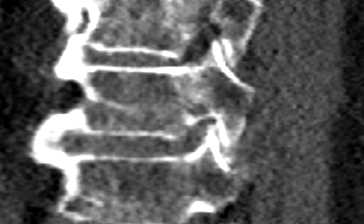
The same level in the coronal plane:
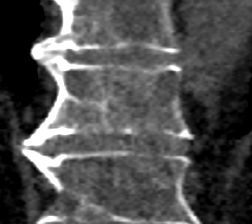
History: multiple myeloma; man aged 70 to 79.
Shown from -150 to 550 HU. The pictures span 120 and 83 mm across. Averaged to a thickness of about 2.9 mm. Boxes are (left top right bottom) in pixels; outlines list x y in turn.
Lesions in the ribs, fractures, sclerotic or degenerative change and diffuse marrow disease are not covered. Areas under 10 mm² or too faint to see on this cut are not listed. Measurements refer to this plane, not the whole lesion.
Spine CT, one level in sagittal and coronal reformats, conventional image; low-dose technique without contrast.
The pictures show the thoracic spine.
The pictures are centered on T10. Also in view: T9 and T11.
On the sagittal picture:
[{"label": "focal lytic lesion", "size": "partly shown", "location": "outline (143 0 162 0 159 13 154 14 151 8 146 6 137 16 133 16 130 10 134 3)"},
{"label": "focal lytic lesion", "size": "11 by 8 mm", "location": "outline (95 72 117 73 120 82 118 87 123 90 117 98 105 97 92 83)"},
{"label": "focal lytic lesion", "size": "12 by 8 mm", "location": "outline (146 74 167 76 168 85 175 95 163 100 151 93 145 93 141 80)"},
{"label": "focal lytic lesion", "size": "5 by 4 mm", "location": "(68 200 82 211)"},
{"label": "focal lytic lesion", "size": "5 by 4 mm", "location": "(119 176 132 189)"},
{"label": "focal lytic lesion", "size": "7 by 5 mm", "location": "(151 164 165 185)"}]
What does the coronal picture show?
[{"label": "focal lytic lesion", "size": "partly shown", "location": "outline (102 0 150 0 148 8 159 13 157 29 148 36 147 41 136 46 129 37 124 37 117 29 113 17 113 3)"},
{"label": "focal lytic lesion", "size": "11 by 9 mm", "location": "outline (67 71 85 71 90 74 92 79 88 82 86 90 91 95 79 97 69 91 66 87)"},
{"label": "focal lytic lesion", "size": "12 by 6 mm", "location": "outline (167 71 175 74 175 92 169 105 165 106 158 97 161 90 158 86 158 78)"},
{"label": "focal lytic lesion", "size": "8 by 7 mm", "location": "outline (60 193 68 193 77 201 77 207 71 215 55 210)"}]
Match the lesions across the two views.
The lesion at (92 72 123 98) (sagittal) is the one at (65 71 92 97) (coronal): 10 mm front to back, 9 mm side to side, 9 mm tall.